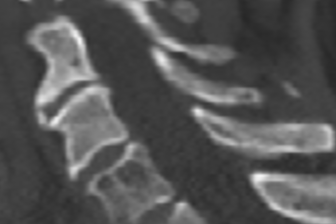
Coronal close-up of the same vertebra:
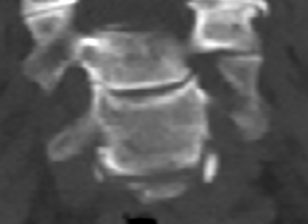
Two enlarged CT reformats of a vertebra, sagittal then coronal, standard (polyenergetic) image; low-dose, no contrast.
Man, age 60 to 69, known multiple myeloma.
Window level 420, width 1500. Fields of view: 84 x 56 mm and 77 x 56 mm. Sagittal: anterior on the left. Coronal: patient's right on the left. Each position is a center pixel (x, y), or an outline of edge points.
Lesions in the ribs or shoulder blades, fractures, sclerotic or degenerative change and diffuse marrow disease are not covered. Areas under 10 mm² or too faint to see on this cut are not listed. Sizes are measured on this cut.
The pictures show the cervical and thoracic spine.
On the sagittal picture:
0.4 x 0.4 cm focal lytic lesion, at center (104, 182). 0.8 x 0.6 cm focal lytic lesion, at center (132, 173).
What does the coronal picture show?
No lytic lesion was outlined on this cut.